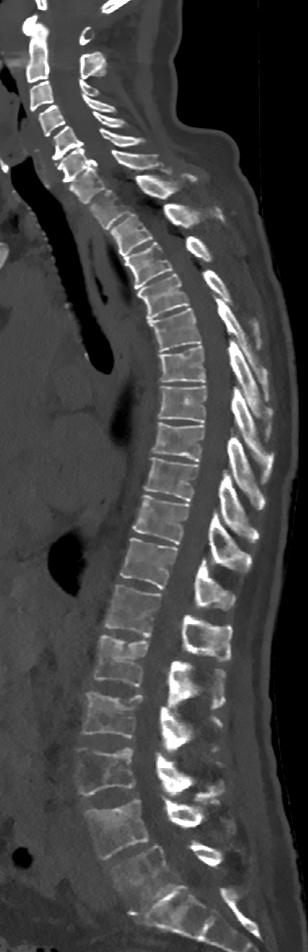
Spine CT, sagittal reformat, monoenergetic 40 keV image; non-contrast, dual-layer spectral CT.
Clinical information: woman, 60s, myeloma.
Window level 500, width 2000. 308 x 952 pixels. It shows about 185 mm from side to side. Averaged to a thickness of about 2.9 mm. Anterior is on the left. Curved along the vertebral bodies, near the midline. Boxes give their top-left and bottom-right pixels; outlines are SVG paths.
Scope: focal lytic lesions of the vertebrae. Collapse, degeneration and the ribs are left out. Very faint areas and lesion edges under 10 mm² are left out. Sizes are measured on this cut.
The image shows C1 to L5.
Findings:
Focal osteolytic lesion, 10 x 8 mm, at x1=147 y1=249 x2=163 y2=263. Focal osteolytic lesion, 6 x 5 mm, at x1=160 y1=465 x2=168 y2=472. 8 x 6 mm focal osteolytic lesion, at x1=215 y1=535 x2=225 y2=547. 11 x 8 mm focal osteolytic lesion, at x1=188 y1=627 x2=203 y2=643. 12 x 5 mm focal osteolytic lesion, at x1=102 y1=657 x2=111 y2=675. Focal osteolytic lesion, 8 x 6 mm, at x1=99 y1=713 x2=108 y2=724. 23 x 17 mm focal osteolytic lesion, seen as 2 separate areas, of which the first was measured, x1=80 y1=752 x2=108 y2=786 and x1=119 y1=771 x2=131 y2=784. 9 x 5 mm focal osteolytic lesion, at x1=139 y1=861 x2=147 y2=873. Focal osteolytic lesion, 11 x 9 mm, at x1=147 y1=849 x2=161 y2=866.
In all, nine focal osteolytic lesions on this image. The largest measures 23 x 17 mm.